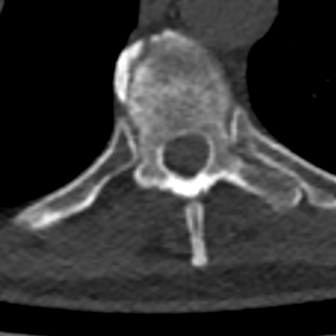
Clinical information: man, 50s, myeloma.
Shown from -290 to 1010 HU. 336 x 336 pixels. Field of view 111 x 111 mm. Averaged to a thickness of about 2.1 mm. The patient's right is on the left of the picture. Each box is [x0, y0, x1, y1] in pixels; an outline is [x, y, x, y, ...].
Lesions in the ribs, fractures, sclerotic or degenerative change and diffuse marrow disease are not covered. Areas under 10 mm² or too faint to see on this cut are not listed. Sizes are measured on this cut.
Axial CT slice, enlarged on the vertebra, conventional reconstruction; low-dose, no contrast.
Region: thoracic spine.
Levels in the slice: T5 and T6.
Vertebra: [122, 45, 301, 208].
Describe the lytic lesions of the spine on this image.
No focal lytic lesion is marked on this image.